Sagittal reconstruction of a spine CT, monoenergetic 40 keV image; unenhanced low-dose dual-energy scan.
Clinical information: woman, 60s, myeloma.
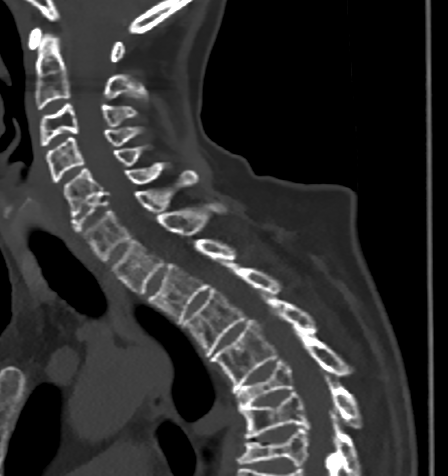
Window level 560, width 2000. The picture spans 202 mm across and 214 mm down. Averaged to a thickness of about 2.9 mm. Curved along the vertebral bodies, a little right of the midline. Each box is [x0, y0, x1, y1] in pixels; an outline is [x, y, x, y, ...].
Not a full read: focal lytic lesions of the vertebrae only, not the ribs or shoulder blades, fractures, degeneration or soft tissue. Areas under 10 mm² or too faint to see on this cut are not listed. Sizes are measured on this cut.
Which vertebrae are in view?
The image shows C1 to T8.
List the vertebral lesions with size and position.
10 mm focal osteolytic lesion, in 2 parts (size of the first), [43, 74, 61, 89] and [42, 59, 58, 71].
12 mm focal osteolytic lesion, at [47, 113, 72, 129].
8 mm focal osteolytic lesion, in 2 parts (size of the first), [107, 223, 119, 239] and [94, 232, 102, 239].
11 mm focal osteolytic lesion, in 2 parts (size of the first), [216, 304, 228, 326] and [205, 327, 213, 342].
13 mm focal osteolytic lesion, in 2 parts (size of the first), outline [245, 351, 250, 355, 248, 367, 245, 369, 241, 366, 239, 370, 242, 375, 239, 378, 236, 378, 233, 370, 224, 362, 221, 356, 232, 356, 234, 353, 240, 355] and [249, 338, 261, 349].
9 mm focal osteolytic lesion, at [255, 410, 269, 429].
7 mm focal osteolytic lesion, at [290, 439, 301, 454].